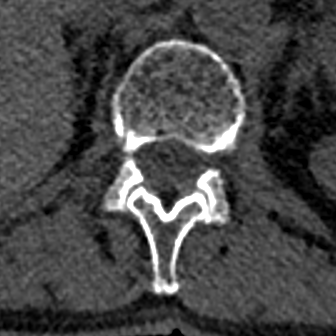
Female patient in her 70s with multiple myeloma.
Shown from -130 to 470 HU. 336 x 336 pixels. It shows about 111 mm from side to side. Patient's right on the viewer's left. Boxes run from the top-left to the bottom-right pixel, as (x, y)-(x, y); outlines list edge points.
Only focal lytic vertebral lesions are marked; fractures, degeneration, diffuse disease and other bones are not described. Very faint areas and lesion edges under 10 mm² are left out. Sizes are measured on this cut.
Axial CT slice, enlarged on the vertebra, conventional image; unenhanced low-dose dual-energy scan.
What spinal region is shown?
Thoracic and lumbar spine.
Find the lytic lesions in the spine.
0.5 x 0.4 cm lytic lesion, at (211, 74)-(224, 86).